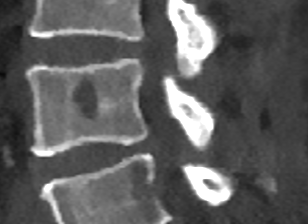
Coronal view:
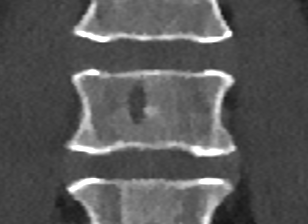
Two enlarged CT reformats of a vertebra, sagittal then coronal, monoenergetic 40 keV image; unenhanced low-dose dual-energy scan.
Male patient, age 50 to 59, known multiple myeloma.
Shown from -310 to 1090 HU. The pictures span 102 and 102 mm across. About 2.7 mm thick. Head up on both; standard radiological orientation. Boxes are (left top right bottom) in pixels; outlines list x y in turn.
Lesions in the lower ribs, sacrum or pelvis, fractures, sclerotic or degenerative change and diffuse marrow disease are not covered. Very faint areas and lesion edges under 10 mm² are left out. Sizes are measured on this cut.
The pictures show the lumbar spine.
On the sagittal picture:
- 13 x 8 mm lytic lesion, at (73 79 96 118).
- Partly shown lytic lesion, at (131 167 157 223).
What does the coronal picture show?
- 13 x 6 mm lytic lesion, at (127 86 146 123).
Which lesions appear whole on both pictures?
The lesion at (73 79 96 118) (sagittal) is the one at (127 86 146 123) (coronal): 8 mm front to back, 6 mm side to side, 13 mm tall.